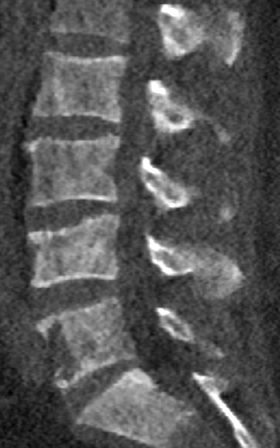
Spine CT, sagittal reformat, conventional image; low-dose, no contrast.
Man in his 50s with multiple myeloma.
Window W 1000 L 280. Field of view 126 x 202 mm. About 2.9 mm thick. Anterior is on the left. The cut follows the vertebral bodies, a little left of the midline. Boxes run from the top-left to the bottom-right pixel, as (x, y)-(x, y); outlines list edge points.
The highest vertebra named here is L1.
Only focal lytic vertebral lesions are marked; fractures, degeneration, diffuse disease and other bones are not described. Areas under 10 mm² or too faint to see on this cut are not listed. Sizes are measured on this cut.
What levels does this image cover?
Vertebrae in view: L1 to L5.
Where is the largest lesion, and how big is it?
25 x 11 mm focal lytic lesion, in 2 parts (size of the first), outline (53, 327) (60, 327) (56, 338) (64, 343) (73, 357) (73, 363) (70, 367) (66, 368) (67, 372) (70, 374) (68, 379) (60, 378) (63, 370) (66, 368) (64, 364) (55, 367) (50, 362) (47, 342) (50, 330) and (82, 341)-(93, 355).
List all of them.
9 x 7 mm focal lytic lesion, at (37, 177)-(51, 195).
25 x 11 mm focal lytic lesion, in 2 parts (size of the first), outline (53, 327) (60, 327) (56, 338) (64, 343) (73, 357) (73, 363) (70, 367) (66, 368) (67, 372) (70, 374) (68, 379) (60, 378) (63, 370) (66, 368) (64, 364) (55, 367) (50, 362) (47, 342) (50, 330) and (82, 341)-(93, 355).